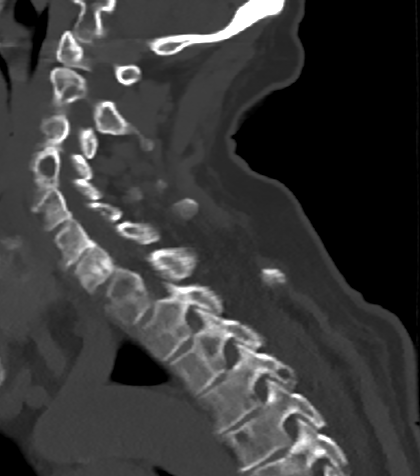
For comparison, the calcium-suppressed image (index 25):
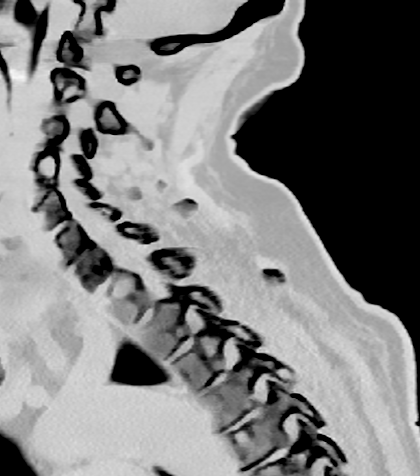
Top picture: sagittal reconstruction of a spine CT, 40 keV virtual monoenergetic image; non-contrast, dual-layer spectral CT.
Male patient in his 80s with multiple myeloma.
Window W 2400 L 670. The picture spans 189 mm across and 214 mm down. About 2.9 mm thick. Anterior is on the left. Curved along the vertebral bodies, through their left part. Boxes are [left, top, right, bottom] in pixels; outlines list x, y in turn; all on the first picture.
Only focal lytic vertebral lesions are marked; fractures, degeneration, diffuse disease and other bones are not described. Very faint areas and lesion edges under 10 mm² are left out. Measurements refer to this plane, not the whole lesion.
Levels shown: C1 to T6.
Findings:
| Finding | Size | Location |
|---|---|---|
| focal lytic lesion | 10 mm | [40, 157, 54, 178] |
| focal lytic lesion | 6 mm | [205, 344, 214, 356] |
| focal lytic lesion | 5 mm | [244, 398, 250, 407] |
| focal lytic lesion | 10 mm | [235, 431, 253, 446] |
| focal lytic lesion | 6 mm | [294, 454, 305, 463] |